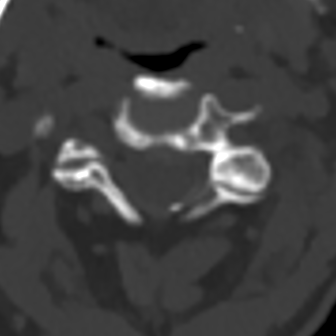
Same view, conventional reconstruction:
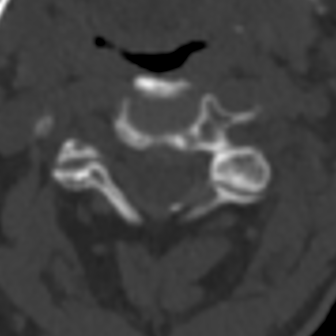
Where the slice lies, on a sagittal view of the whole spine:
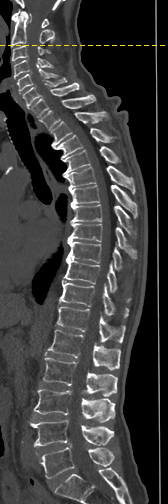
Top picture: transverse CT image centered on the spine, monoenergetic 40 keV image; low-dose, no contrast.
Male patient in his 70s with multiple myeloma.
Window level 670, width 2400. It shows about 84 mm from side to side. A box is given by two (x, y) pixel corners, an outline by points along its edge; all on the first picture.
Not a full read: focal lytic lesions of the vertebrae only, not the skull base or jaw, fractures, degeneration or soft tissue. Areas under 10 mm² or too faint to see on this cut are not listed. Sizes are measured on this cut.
Levels in the slice: C2 and C3.
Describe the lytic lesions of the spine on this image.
No lytic lesion is recorded on this cut.